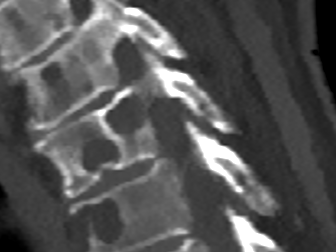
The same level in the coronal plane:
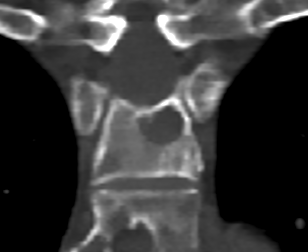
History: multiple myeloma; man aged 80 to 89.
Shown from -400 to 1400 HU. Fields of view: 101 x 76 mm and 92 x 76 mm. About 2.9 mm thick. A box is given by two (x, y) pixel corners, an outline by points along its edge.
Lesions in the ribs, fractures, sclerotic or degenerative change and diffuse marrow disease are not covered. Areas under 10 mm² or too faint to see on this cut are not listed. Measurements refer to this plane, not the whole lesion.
Spine CT, one level in sagittal and coronal reformats, virtual monoenergetic reconstruction at 40 keV; low-dose, no contrast.
Thoracic spine.
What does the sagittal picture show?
Focal osteolytic lesion, 8 by 4 mm, at (5, 8)-(23, 29).
Focal osteolytic lesion, 6 by 4 mm, at (44, 11)-(62, 29).
Focal osteolytic lesion, 10 by 6 mm, outline (52, 62) (56, 63) (62, 73) (66, 85) (63, 93) (59, 93) (41, 76) (41, 71).
Focal osteolytic lesion, 12 by 11 mm, outline (88, 134) (110, 140) (118, 148) (117, 158) (100, 163) (93, 171) (85, 169) (83, 143).
Focal osteolytic lesion, 12 by 10 mm, outline (126, 96) (136, 96) (140, 105) (140, 126) (131, 136) (116, 132) (106, 120) (108, 112).
Focal osteolytic lesion, 14 by 11 mm, outline (106, 198) (117, 204) (118, 218) (121, 221) (120, 235) (109, 243) (98, 239) (78, 213) (85, 205) (99, 203).
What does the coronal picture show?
Focal osteolytic lesion, 14 by 10 mm, outline (165, 106) (171, 106) (180, 114) (183, 120) (180, 136) (164, 144) (149, 141) (139, 129) (139, 119) (150, 117).
Focal osteolytic lesion, partly visible, outline (117, 211) (125, 213) (130, 229) (134, 229) (137, 224) (148, 229) (154, 240) (154, 251) (113, 251) (108, 247) (103, 251) (81, 251) (97, 236) (102, 236) (107, 241) (110, 239) (107, 220).
Focal osteolytic lesion, 6 by 4 mm, at (177, 200)-(193, 216).
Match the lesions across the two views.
Sagittal (106, 96)-(140, 136) matches coronal (139, 106)-(183, 144); AP 10 mm, transverse 13 mm, craniocaudal 12 mm.